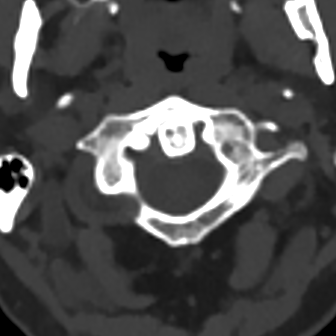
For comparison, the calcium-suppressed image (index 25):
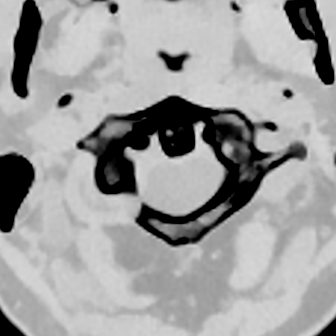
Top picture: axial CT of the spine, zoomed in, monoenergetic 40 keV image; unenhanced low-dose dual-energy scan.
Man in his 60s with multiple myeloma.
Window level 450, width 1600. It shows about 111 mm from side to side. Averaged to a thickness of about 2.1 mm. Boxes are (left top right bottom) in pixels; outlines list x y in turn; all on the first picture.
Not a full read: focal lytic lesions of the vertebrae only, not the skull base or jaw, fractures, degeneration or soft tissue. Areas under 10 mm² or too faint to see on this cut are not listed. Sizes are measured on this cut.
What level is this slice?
The slice cuts parts of C1 and C2.
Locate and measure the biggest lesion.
No focal lytic lesion is marked on this image.